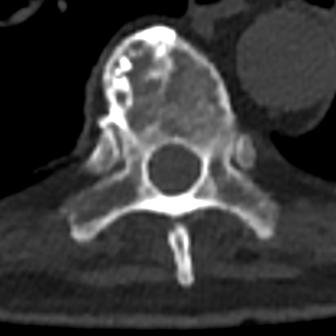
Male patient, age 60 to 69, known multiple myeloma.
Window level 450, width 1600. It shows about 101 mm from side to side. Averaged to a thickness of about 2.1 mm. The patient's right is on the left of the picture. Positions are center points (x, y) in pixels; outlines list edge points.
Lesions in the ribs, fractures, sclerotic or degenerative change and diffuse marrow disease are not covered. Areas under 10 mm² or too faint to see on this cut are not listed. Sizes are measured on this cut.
Axial CT slice, enlarged on the vertebra, virtual monoenergetic reconstruction at 40 keV; low-dose technique without contrast.
Region: thoracic spine.
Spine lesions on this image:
| Label | Size on this cut | Position |
|---|---|---|
| focal lytic lesion | 2.7 x 1.0 cm | in 3 parts (size of the first), outline (140, 41) (154, 54) (145, 77) (158, 82) (159, 85) (145, 96) (148, 117) (140, 130) (134, 130) (129, 125) (129, 114) (136, 98) (127, 73) (132, 67) (129, 59) (137, 59) (142, 54), outline (176, 51) (185, 53) (189, 61) (177, 99) (171, 101) (165, 96) (165, 90) (175, 69) and center (171, 125) |